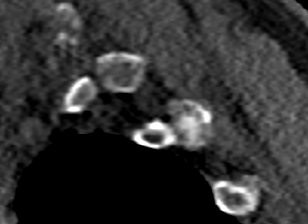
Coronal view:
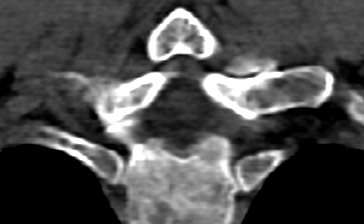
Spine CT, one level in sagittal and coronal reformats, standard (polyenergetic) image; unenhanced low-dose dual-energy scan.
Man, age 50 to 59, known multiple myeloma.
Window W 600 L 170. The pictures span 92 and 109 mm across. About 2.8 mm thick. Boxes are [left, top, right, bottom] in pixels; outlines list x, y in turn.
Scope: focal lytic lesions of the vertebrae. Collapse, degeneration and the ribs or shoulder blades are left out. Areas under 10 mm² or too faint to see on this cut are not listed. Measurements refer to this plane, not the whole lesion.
The pictures show the cervical and thoracic spine.
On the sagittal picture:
[{"label": "lytic lesion", "size": "1.0 x 0.7 cm", "location": "[103, 63, 135, 86]"}]
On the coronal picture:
[{"label": "lytic lesion", "size": "1.5 x 0.8 cm", "location": "[274, 76, 322, 101]"},
{"label": "lytic lesion", "size": "partly visible", "location": "[151, 203, 173, 223]"}]
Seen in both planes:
Sagittal [103, 63, 135, 86] matches coronal [274, 76, 322, 101].